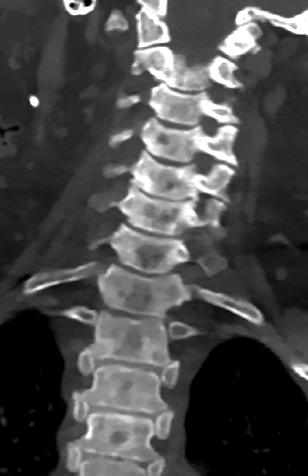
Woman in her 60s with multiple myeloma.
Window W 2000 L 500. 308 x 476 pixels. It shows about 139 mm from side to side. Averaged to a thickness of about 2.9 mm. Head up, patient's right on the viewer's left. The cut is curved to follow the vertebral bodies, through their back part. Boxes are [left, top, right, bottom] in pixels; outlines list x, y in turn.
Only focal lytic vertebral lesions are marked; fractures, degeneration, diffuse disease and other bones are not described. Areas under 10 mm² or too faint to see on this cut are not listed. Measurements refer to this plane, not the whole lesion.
Spine CT, coronal reformat, 40 keV virtual monoenergetic image; low-dose technique without contrast.
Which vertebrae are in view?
Vertebrae in view: C1 to T5.
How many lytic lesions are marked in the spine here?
Two focal lytic lesions.
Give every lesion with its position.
- Focal lytic lesion, 6 by 4 mm, at [157, 133, 168, 144].
- Focal lytic lesion, 12 by 10 mm, at [137, 244, 161, 267].